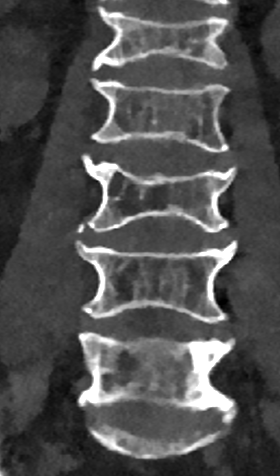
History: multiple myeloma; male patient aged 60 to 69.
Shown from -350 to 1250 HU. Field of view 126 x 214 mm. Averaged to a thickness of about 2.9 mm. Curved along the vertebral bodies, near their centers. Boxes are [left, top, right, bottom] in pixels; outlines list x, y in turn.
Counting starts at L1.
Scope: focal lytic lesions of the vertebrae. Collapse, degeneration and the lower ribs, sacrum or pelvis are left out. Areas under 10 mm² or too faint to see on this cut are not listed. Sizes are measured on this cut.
Coronal CT reformat of the spine, 40 keV virtual monoenergetic image; unenhanced low-dose dual-energy scan.
The image shows L1 to L5.
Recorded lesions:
Focal osteolytic lesion, 6 by 4 mm, at [122, 40, 130, 53]. 17 by 6 mm focal osteolytic lesion, seen as 2 separate areas, of which the first was measured, [179, 25, 208, 48] and [192, 44, 202, 56]. 11 by 6 mm focal osteolytic lesion, seen as 2 separate areas, of which the first was measured, [114, 111, 131, 130] and [131, 103, 140, 116]. Focal osteolytic lesion, 25 by 7 mm, seen as 2 separate areas, of which the first was measured, outline [203, 94, 206, 94, 207, 97, 212, 100, 211, 114, 213, 117, 213, 125, 211, 130, 217, 135, 220, 143, 220, 146, 218, 147, 210, 146, 203, 138, 203, 110, 205, 108, 201, 95] and [188, 121, 198, 138]. 29 by 19 mm focal osteolytic lesion, seen as 2 separate areas, of which the first was measured, outline [116, 172, 124, 177, 121, 194, 132, 183, 139, 192, 141, 200, 149, 188, 166, 184, 169, 187, 169, 202, 165, 208, 151, 208, 133, 215, 123, 215, 116, 211, 114, 206, 114, 202, 121, 198, 107, 193] and [175, 180, 210, 220]. 24 by 10 mm focal osteolytic lesion, seen as 4 separate areas, of which the first was measured, [184, 258, 206, 309], [110, 260, 139, 302], outline [145, 259, 150, 262, 160, 259, 165, 260, 165, 266, 158, 275, 160, 279, 158, 290, 161, 293, 165, 293, 166, 288, 169, 289, 169, 292, 165, 297, 151, 296, 153, 290, 151, 277, 153, 274, 144, 266, 146, 263, 143, 262, 143, 260] and [110, 258, 121, 267]. Focal osteolytic lesion, 21 by 12 mm, outline [123, 351, 132, 354, 137, 361, 135, 365, 136, 368, 129, 381, 124, 384, 116, 383, 106, 391, 103, 389, 103, 379, 101, 376, 104, 374, 120, 376, 116, 361, 120, 358, 120, 354].
In all, seven focal osteolytic lesions on this image. Largest: 29 by 19 mm.